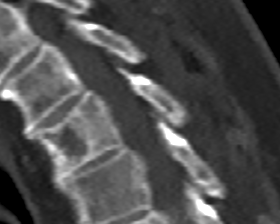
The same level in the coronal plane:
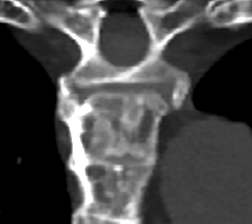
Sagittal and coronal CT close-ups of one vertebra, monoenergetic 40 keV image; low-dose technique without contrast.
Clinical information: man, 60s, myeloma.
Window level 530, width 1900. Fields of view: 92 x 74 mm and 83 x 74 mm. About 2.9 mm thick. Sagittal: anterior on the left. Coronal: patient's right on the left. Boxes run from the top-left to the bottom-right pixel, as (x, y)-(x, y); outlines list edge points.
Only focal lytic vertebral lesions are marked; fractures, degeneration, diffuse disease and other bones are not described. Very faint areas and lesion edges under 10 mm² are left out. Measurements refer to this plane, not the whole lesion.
The pictures show the thoracic spine.
The pictures are centered on T4. Also in view: T2, T3, T5 and T6.
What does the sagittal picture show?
6 x 4 mm osteolytic lesion, at (33, 96)-(50, 111). Osteolytic lesion, 4 x 4 mm, at (39, 62)-(50, 73). Osteolytic lesion, 12 x 7 mm, outline (64, 126) (68, 126) (82, 140) (86, 148) (85, 154) (69, 156) (64, 153) (65, 147) (54, 141) (54, 136) (58, 138).
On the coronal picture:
11 x 4 mm osteolytic lesion, at (81, 116)-(93, 150). 6 x 4 mm osteolytic lesion, at (112, 118)-(125, 135). Osteolytic lesion, 13 x 6 mm, outline (146, 109) (149, 109) (152, 114) (151, 130) (144, 142) (130, 142) (129, 136) (137, 133) (138, 125) (143, 120). Osteolytic lesion, 8 x 4 mm, at (93, 182)-(110, 202).
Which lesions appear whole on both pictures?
Sagittal (54, 126)-(86, 156) matches coronal (129, 109)-(152, 142); AP 11 mm, transverse 8 mm, craniocaudal 11 mm.